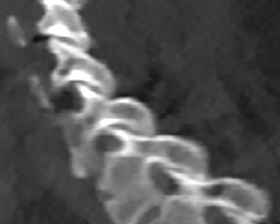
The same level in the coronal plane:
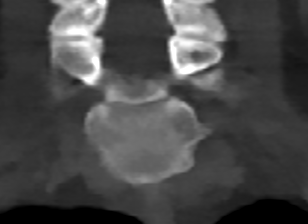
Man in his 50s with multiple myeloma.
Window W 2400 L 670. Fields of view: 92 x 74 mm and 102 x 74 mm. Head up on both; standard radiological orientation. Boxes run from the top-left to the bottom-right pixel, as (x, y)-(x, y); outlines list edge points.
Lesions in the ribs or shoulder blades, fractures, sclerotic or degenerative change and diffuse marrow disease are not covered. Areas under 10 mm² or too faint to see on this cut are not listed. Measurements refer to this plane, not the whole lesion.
Sagittal and coronal CT close-ups of one vertebra, virtual monoenergetic reconstruction at 40 keV; unenhanced low-dose dual-energy scan.
Cervical and thoracic spine.
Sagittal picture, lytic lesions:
Focal osteolytic lesion, 8 mm, at (69, 124)-(82, 146).
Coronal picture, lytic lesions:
Focal osteolytic lesion, 8 mm, at (173, 118)-(194, 139).
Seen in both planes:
The lesion at (69, 124)-(82, 146) (sagittal) is the one at (173, 118)-(194, 139) (coronal).